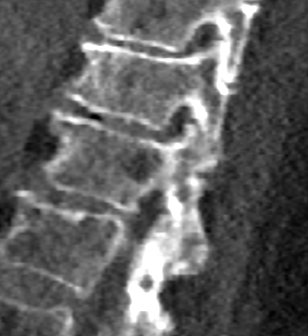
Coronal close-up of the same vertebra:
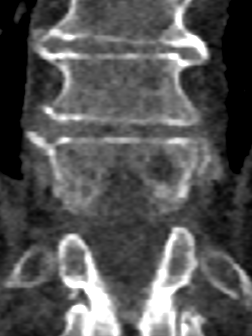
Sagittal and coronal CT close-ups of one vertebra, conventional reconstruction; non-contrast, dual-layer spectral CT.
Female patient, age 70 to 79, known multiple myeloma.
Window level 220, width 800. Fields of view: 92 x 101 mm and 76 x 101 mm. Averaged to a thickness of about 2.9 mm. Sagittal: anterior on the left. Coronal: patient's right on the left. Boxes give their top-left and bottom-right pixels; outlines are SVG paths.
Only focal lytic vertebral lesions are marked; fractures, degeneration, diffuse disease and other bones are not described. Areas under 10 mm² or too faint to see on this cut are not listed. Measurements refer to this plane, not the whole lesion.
Region: thoracic and lumbar spine.
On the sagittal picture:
- Lytic lesion, 7 by 6 mm, at x1=127 y1=155 x2=145 y2=179.
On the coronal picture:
Lytic lesion, partly visible, at x1=80 y1=0 x2=118 y2=14.
Lytic lesion, 8 by 6 mm, at x1=153 y1=156 x2=174 y2=180.
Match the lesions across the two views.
Sagittal x1=127 y1=155 x2=145 y2=179 matches coronal x1=153 y1=156 x2=174 y2=180; AP 6 mm, transverse 6 mm, craniocaudal 7 mm.